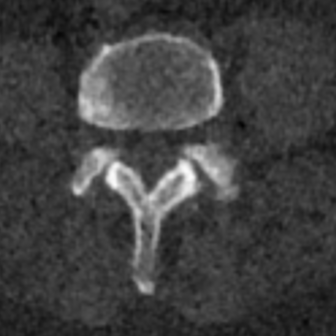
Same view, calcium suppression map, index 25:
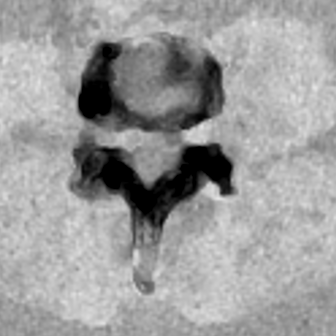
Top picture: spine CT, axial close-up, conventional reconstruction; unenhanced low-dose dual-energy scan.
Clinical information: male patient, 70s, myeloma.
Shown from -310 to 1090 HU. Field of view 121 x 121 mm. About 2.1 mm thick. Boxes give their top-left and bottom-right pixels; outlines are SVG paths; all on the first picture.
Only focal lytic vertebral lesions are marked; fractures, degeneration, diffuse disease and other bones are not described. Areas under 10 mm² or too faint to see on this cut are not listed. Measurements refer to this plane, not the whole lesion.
Lumbar spine.
Vertebra: x1=79 y1=32 x2=235 y2=294.
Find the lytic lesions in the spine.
No lytic lesion is recorded on this cut.